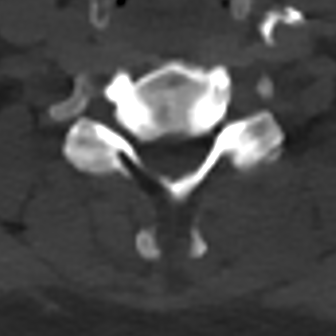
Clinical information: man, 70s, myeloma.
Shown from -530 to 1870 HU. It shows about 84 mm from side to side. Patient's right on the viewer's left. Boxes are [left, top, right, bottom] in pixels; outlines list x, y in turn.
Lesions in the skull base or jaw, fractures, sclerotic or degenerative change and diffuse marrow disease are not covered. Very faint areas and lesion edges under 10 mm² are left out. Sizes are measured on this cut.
Transverse CT image centered on the spine, monoenergetic 40 keV image; non-contrast, dual-layer spectral CT.
Region: cervical spine.
Levels in the slice: C5 and C6.
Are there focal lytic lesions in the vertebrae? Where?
No lytic lesion was outlined on this cut.